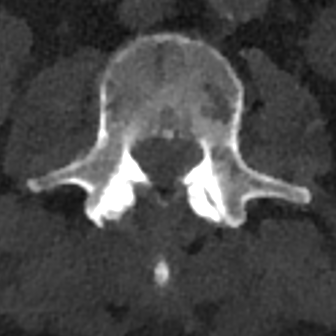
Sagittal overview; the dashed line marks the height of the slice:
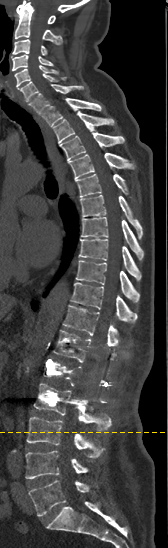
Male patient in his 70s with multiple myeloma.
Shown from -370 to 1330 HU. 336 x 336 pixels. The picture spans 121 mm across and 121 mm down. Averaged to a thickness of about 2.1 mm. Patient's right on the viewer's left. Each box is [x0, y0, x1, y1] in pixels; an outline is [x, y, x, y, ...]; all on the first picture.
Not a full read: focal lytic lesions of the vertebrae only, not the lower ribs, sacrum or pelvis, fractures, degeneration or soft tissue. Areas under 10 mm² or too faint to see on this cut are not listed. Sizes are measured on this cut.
Top picture: spine CT, axial close-up, virtual monoenergetic reconstruction at 40 keV; unenhanced low-dose dual-energy scan.
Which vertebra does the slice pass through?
The slice cuts parts of L2 and L3.
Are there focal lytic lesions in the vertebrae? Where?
Focal osteolytic lesion, 1.1 x 0.6 cm, at [214, 93, 230, 123].